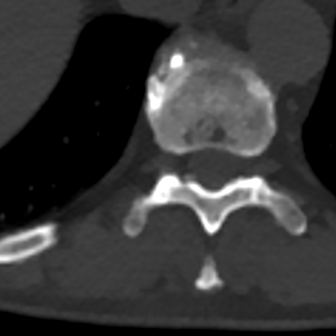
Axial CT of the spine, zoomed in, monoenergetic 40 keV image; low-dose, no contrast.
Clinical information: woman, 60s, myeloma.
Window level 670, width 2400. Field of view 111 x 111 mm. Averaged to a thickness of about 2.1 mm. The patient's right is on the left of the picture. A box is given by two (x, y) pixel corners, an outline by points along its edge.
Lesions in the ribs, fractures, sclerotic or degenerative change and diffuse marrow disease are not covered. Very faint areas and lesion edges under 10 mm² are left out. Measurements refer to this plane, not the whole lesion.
The slice lies in the thoracic spine.
The vertebra's cross-section is at (122, 54)-(306, 234).
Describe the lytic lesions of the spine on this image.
0.5 x 0.2 cm focal lytic lesion, at (185, 131)-(192, 143). 0.6 x 0.4 cm focal lytic lesion, at (210, 128)-(226, 141).
Total: two focal lytic lesions.